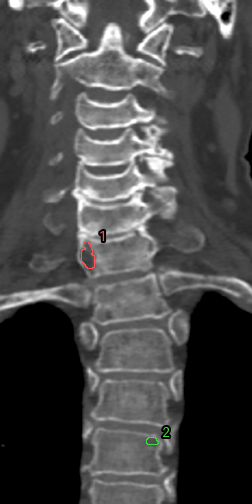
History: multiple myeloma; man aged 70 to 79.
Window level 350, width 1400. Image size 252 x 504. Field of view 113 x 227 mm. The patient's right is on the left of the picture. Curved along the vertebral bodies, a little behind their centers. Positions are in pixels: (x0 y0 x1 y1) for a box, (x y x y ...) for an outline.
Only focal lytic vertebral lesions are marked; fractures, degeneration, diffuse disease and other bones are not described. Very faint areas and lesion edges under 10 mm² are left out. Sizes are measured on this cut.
Coronal reconstruction of a spine CT, standard (polyenergetic) image; low-dose, no contrast.
Vertebrae in view: C1 to T5.
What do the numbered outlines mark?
1. Focal osteolytic lesion, 12 x 5 mm, at (82 242 93 267).
2. Focal osteolytic lesion, 5 x 2 mm, at (147 438 157 443).